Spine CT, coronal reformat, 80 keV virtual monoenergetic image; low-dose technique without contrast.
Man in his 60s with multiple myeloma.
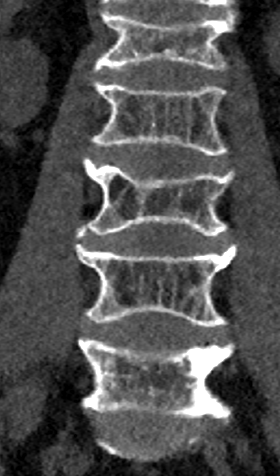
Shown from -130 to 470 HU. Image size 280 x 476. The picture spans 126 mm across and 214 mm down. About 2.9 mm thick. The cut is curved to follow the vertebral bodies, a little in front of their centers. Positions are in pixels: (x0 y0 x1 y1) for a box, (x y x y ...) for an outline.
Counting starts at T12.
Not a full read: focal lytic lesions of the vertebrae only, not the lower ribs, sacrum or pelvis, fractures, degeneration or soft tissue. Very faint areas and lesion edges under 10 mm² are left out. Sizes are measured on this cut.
Vertebrae in view: T12 to L5.
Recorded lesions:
[{"label": "focal osteolytic lesion", "size": "7 by 4 mm", "location": "(153 42 167 52)"},
{"label": "focal osteolytic lesion", "size": "17 by 8 mm", "location": "outline (199 27 207 29 208 35 201 44 196 44 194 42 188 44 184 48 184 54 181 55 181 46 184 44 182 37 192 36)"},
{"label": "focal osteolytic lesion", "size": "8 by 6 mm", "location": "seen as 2 separate areas, of which the first was measured, (126 97 138 114) and (118 115 134 134)"},
{"label": "focal osteolytic lesion", "size": "18 by 7 mm", "location": "outline (195 99 197 100 200 113 205 115 206 119 202 125 203 130 195 139 192 139 192 126 198 117 192 105)"},
{"label": "focal osteolytic lesion", "size": "28 by 18 mm", "location": "seen as 2 separate areas, of which the first was measured, outline (116 176 128 182 127 189 133 188 138 204 143 204 155 190 164 188 169 193 169 202 164 211 161 214 144 214 140 210 132 219 124 219 118 212 118 208 126 190 122 189 114 200 109 200 109 184) and outline (200 180 203 180 204 182 204 192 208 204 208 214 206 216 205 226 198 222 199 212 197 211 192 214 190 211 184 211 181 202 187 193 192 197 193 196 194 185)"},
{"label": "focal osteolytic lesion", "size": "22 by 11 mm", "location": "seen as 6 separate areas, of which the first was measured, outline (112 260 125 260 130 269 131 278 128 289 134 293 135 299 134 304 132 305 118 302 120 300 120 295 113 285 116 276 114 273 107 273 107 266), outline (190 264 197 269 201 279 197 284 187 280 182 288 182 298 176 300 179 274 182 273 182 276 186 277 189 272), (144 277 158 301), (162 283 171 304), (135 263 147 276) and (183 301 194 313)"},
{"label": "focal osteolytic lesion", "size": "12 by 10 mm", "location": "seen as 2 separate areas, of which the first was measured, outline (155 365 158 366 159 373 170 373 173 369 177 373 177 376 169 384 168 388 159 388 153 383 150 373 155 368) and (118 359 131 373)"}]